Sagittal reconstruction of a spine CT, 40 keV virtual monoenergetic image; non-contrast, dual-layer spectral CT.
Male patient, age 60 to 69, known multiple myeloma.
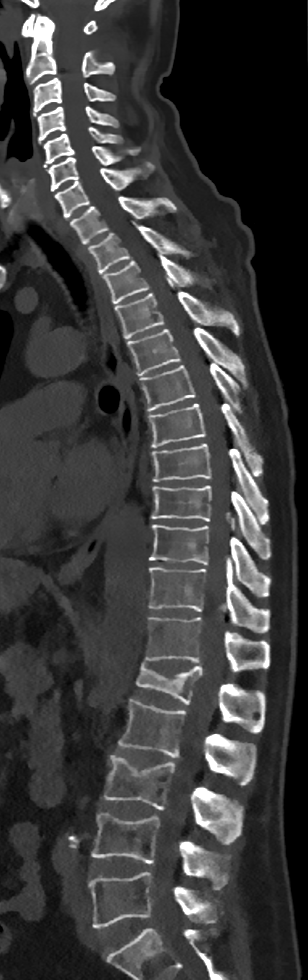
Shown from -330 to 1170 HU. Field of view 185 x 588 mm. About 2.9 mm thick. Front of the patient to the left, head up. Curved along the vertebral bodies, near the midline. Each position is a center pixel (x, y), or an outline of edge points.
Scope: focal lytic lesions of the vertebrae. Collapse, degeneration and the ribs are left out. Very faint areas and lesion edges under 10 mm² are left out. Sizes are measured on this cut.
Vertebrae in view: C1 to L5.
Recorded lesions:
| Label | Size on this cut | Position |
|---|---|---|
| lytic lesion | 6 x 3 mm | center (103, 259) |
| lytic lesion | 10 x 6 mm | center (153, 313) |
| lytic lesion | 9 x 5 mm | center (154, 396) |
| lytic lesion | 10 x 5 mm | center (185, 386) |
| lytic lesion | 10 x 5 mm | center (205, 504) |
| lytic lesion | 15 x 9 mm | center (164, 541) |
| lytic lesion | 13 x 7 mm | center (186, 687) |
| lytic lesion | 5 x 3 mm | center (256, 715) |
| lytic lesion | 12 x 7 mm | center (132, 788) |
| lytic lesion | 9 x 5 mm | center (146, 849) |
| lytic lesion | 11 x 8 mm | center (139, 897) |